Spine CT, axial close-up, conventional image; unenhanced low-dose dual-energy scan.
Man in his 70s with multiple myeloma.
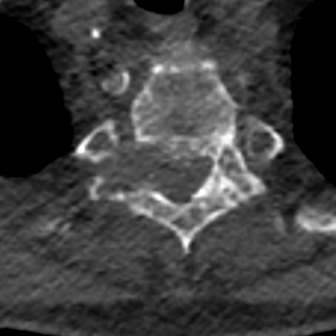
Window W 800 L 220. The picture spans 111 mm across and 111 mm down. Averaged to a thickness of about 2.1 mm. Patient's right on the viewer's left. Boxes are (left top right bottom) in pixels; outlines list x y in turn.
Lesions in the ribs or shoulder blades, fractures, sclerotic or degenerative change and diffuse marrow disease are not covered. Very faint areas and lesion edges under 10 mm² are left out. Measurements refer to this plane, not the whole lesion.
The slice lies in the thoracic spine.
The slice cuts parts of T1 and T2.
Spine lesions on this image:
No lytic lesion is recorded on this cut.